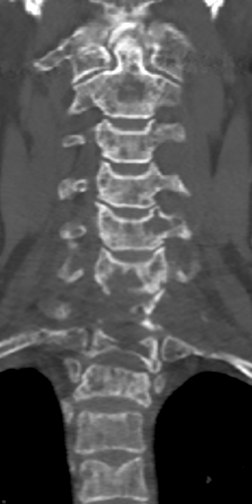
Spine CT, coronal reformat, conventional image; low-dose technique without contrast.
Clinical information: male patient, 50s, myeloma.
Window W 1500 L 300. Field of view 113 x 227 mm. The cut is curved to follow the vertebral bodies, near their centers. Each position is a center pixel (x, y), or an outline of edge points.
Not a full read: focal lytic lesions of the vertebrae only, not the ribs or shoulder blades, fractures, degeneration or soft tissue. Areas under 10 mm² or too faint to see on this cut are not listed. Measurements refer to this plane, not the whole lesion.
Levels shown: C1 to T4.
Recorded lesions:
| Finding | Size | Location |
|---|---|---|
| osteolytic lesion | 1.4 x 1.2 cm | outline (128, 75) (131, 76) (134, 81) (142, 82) (144, 84) (143, 98) (139, 99) (129, 95) (122, 100) (119, 99) (119, 89) (116, 86) (122, 85) |
| osteolytic lesion | 0.6 x 0.2 cm | center (168, 96) |
| osteolytic lesion | 1.1 x 0.9 cm | center (153, 221) |
| osteolytic lesion | 2.9 x 1.9 cm | seen as 3 separate areas, of which the first was measured, outline (115, 270) (122, 273) (131, 272) (141, 281) (139, 285) (129, 288) (128, 294) (150, 297) (129, 308) (129, 312) (138, 326) (134, 331) (124, 331) (112, 322) (111, 316) (115, 315) (114, 303) (108, 299) (112, 293) (105, 280), outline (125, 334) (131, 334) (136, 337) (138, 343) (148, 349) (148, 353) (144, 355) (135, 351) (122, 349) (118, 345) (118, 340) (115, 335) and outline (116, 352) (127, 353) (134, 356) (141, 362) (141, 366) (139, 366) (137, 370) (121, 366) (120, 364) (122, 362) (114, 355) |
| osteolytic lesion | 0.5 x 0.3 cm | center (155, 267) |
| osteolytic lesion | 0.8 x 0.6 cm | center (95, 383) |
| osteolytic lesion | 0.5 x 0.3 cm | center (86, 474) |
| osteolytic lesion | 0.9 x 0.4 cm | center (132, 479) |